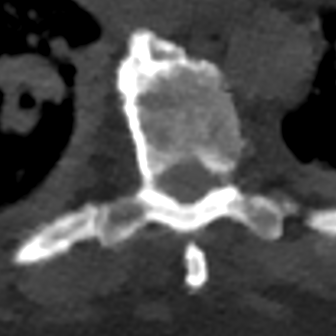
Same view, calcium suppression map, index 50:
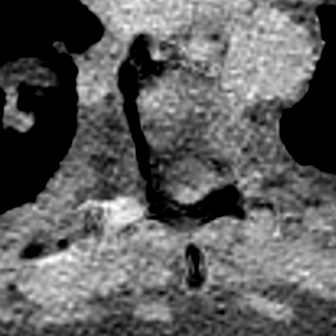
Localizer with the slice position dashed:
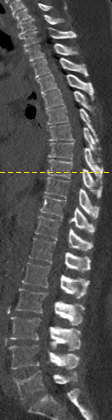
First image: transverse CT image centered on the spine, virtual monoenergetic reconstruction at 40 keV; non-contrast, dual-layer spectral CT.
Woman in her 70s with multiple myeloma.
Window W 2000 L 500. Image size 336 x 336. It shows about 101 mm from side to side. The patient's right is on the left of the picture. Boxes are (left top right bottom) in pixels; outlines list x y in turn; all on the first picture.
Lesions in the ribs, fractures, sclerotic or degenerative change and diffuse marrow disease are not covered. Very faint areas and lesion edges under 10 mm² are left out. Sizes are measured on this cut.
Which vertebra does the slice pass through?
Levels in the slice: T7 and T8.
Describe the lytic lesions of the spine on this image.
11 mm focal osteolytic lesion, at (140 81 177 110).
11 mm focal osteolytic lesion, outline (153 120 157 125 171 127 166 133 174 139 174 143 163 146 150 131 143 129 145 122).